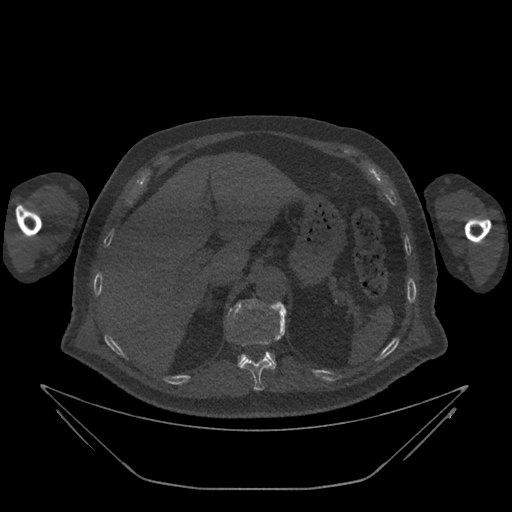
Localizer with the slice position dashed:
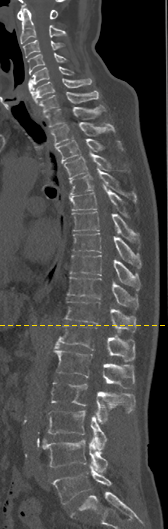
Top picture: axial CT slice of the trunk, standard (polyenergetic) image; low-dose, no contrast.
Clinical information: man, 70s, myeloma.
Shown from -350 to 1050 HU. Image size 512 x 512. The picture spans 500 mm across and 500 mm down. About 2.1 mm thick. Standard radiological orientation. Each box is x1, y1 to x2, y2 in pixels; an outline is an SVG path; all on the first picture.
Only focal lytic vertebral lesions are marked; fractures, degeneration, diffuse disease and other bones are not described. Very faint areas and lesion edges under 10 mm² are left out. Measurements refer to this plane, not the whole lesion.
Levels in the slice: T11 and T12.
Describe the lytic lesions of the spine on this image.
No lytic lesion is recorded on this cut.